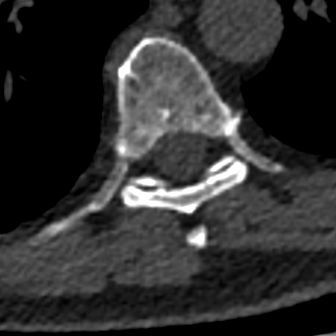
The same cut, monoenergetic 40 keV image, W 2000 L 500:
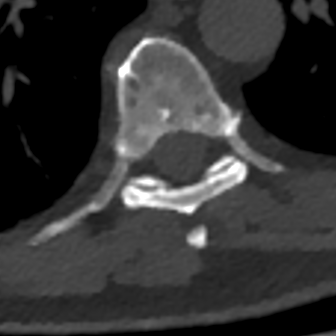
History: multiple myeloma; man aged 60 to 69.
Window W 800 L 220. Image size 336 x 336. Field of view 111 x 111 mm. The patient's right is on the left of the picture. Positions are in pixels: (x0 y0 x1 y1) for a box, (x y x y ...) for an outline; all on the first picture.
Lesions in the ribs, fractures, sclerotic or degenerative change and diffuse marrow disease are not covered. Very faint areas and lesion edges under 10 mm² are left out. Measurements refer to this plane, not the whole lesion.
Top picture: axial CT slice, enlarged on the vertebra, conventional reconstruction; low-dose technique without contrast.
The slice lies in the thoracic spine.
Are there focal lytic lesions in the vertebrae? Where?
No focal lytic lesion is marked on this image.